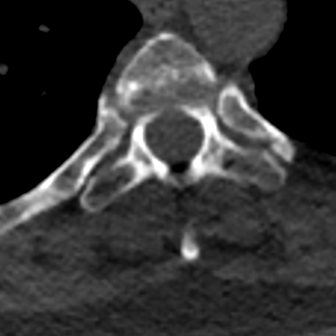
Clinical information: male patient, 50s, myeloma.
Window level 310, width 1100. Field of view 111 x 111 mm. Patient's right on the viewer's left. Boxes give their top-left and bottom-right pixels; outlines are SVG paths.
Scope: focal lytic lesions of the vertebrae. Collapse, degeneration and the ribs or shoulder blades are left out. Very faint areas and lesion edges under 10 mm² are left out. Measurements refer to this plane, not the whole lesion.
Axial CT slice, enlarged on the vertebra, standard (polyenergetic) image; low-dose technique without contrast.
The slice lies in the thoracic spine.
The slice cuts parts of T3 and T4.
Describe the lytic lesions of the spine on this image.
| Finding | Size | Location |
|---|---|---|
| focal osteolytic lesion | 6 x 4 mm | x1=155 y1=43 x2=171 y2=54 |